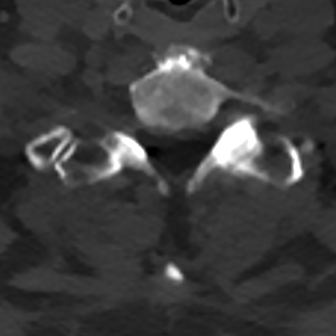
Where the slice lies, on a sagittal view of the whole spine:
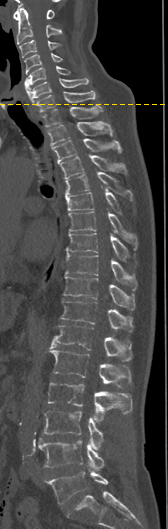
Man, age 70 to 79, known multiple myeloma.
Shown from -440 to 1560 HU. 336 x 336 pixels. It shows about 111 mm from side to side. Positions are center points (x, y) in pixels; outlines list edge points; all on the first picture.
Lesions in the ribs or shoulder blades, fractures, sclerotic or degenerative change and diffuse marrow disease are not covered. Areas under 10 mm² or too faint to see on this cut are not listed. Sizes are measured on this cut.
Top picture: transverse CT image centered on the spine, 40 keV virtual monoenergetic image; unenhanced low-dose dual-energy scan.
The slice cuts parts of C7 and T1.
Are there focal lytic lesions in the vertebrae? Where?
| Label | Size on this cut | Position |
|---|---|---|
| lytic lesion | 10 mm | outline (176, 99) (182, 109) (190, 115) (189, 119) (177, 121) (162, 114) (162, 109) (170, 107) |